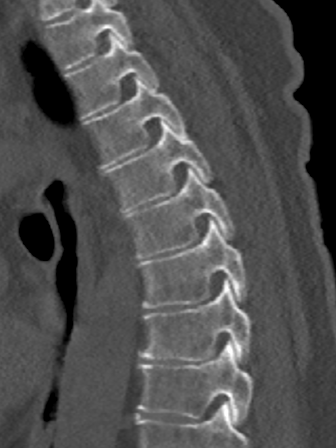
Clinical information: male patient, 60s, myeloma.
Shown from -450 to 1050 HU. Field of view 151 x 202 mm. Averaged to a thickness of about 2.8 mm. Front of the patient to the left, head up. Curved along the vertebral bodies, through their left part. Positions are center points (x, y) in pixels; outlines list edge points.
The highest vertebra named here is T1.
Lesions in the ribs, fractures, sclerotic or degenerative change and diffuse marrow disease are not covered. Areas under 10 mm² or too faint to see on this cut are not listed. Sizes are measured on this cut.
Sagittal CT reformat of the spine, conventional reconstruction; unenhanced low-dose dual-energy scan.
Vertebrae in view: T1 to T10.
Recorded lesions:
No lytic lesion is recorded on this cut.